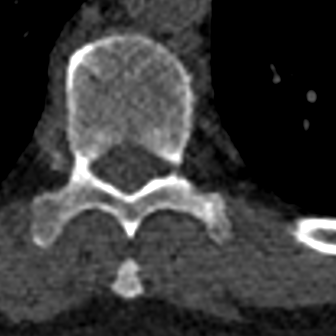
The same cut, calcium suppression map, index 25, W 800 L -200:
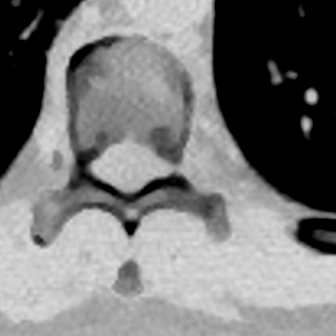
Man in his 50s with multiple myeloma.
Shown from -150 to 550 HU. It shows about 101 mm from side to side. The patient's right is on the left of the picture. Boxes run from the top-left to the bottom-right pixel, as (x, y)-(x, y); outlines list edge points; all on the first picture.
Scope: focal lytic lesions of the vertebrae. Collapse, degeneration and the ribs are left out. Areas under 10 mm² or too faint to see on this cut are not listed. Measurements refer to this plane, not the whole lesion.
First image: spine CT, axial close-up, standard (polyenergetic) image; low-dose, no contrast.
Region: thoracic spine.
The vertebra's cross-section is at (30, 33)-(228, 244).
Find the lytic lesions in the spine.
No lytic lesion was outlined on this cut.